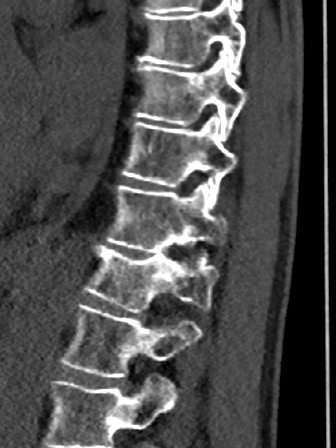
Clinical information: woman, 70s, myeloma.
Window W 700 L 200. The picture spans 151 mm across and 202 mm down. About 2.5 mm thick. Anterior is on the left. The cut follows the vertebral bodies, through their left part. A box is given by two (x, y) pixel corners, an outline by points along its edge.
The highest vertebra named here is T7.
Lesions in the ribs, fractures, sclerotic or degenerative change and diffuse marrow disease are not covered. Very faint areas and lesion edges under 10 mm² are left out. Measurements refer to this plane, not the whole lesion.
Sagittal CT reformat of the spine, conventional image; non-contrast, dual-layer spectral CT.
The image shows T7 to L2.
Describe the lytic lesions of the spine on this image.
7 x 4 mm focal lytic lesion, at (143, 130)-(151, 144). 16 x 4 mm focal lytic lesion, at (80, 321)-(92, 355). Focal lytic lesion, 10 x 6 mm, at (104, 329)-(116, 351).
Total: three focal lytic lesions. The largest measures 16 x 4 mm.